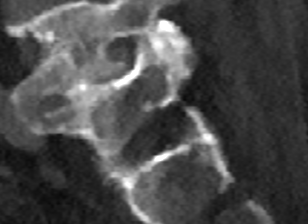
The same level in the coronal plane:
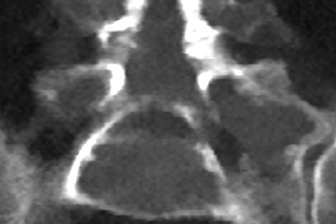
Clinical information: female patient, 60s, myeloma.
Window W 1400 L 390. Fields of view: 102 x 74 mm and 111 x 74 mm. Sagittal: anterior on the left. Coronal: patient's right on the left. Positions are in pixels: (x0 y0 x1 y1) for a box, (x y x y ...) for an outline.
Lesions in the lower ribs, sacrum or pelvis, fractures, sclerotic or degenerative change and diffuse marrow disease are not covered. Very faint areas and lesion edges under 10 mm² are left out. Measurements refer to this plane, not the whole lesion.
Spine CT, one level in sagittal and coronal reformats, 40 keV virtual monoenergetic image; low-dose, no contrast.
Lumbar spine.
Centered on L5. Neighbors in view: L4.
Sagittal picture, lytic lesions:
Osteolytic lesion, 0.7 x 0.6 cm, at (74 47 91 65). Osteolytic lesion, 1.3 x 0.8 cm, at (124 79 162 105).
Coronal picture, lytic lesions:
1.9 x 0.8 cm osteolytic lesion, at (136 109 193 138).